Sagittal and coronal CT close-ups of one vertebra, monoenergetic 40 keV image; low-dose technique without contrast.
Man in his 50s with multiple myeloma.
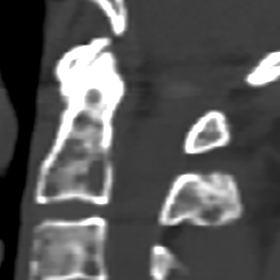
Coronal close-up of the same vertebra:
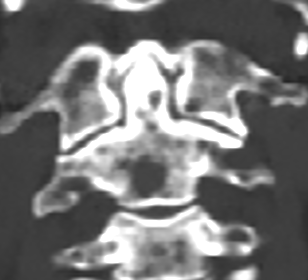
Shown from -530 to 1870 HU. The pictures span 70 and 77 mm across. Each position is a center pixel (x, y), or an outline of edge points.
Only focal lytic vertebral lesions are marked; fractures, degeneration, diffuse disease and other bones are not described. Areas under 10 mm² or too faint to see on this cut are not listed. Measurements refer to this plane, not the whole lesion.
Region: cervical spine.
Centered on C2. Neighbors in view: C1 and C3.
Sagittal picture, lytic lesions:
8 by 7 mm focal osteolytic lesion, in 2 parts (size of the first), center (90, 175) and center (70, 153).
4 by 3 mm focal osteolytic lesion, at center (91, 268).
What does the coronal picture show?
12 by 10 mm focal osteolytic lesion, at center (144, 176).